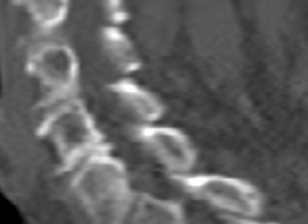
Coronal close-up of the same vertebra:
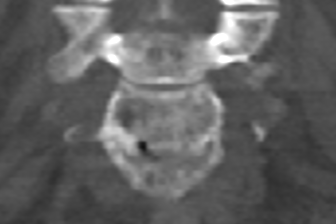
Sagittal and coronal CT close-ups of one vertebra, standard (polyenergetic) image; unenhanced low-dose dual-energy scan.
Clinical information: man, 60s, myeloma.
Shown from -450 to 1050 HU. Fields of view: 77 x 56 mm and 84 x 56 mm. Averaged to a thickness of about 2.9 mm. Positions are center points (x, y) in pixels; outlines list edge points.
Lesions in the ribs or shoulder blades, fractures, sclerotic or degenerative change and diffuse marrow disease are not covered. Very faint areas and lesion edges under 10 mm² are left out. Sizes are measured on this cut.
Region: cervical and thoracic spine.
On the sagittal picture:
Osteolytic lesion, 5 x 4 mm, at center (57, 61). 6 x 5 mm osteolytic lesion, at center (72, 132).
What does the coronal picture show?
7 x 5 mm osteolytic lesion, at center (128, 117).
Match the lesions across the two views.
Sagittal center (72, 132) matches coronal center (128, 117); AP 5 mm, transverse 7 mm, craniocaudal 6 mm.